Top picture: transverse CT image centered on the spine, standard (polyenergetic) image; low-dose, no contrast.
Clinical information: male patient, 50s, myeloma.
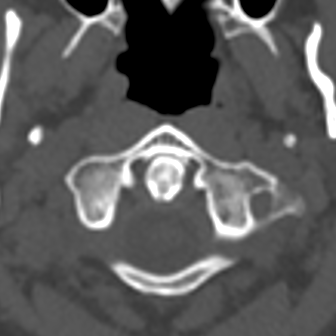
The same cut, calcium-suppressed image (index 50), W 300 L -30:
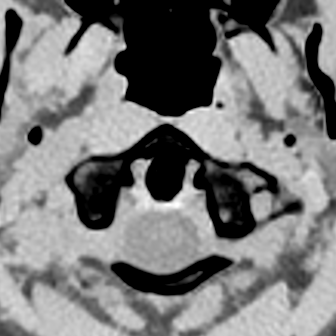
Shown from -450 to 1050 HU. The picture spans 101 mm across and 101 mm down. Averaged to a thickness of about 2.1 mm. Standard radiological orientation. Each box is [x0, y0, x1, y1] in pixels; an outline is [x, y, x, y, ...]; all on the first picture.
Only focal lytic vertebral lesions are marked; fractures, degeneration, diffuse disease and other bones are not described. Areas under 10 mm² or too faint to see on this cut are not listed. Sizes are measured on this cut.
Levels in the slice: C1 and C2.
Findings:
No lytic lesion is recorded on this cut.